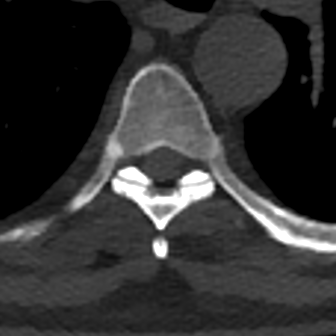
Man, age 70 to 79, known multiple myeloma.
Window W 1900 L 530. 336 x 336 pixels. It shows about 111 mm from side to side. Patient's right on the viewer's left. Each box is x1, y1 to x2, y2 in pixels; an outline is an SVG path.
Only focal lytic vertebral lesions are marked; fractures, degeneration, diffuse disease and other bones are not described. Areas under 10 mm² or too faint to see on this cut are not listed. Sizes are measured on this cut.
Spine CT, axial close-up, 40 keV virtual monoenergetic image; low-dose technique without contrast.
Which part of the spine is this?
The slice lies in the thoracic spine.
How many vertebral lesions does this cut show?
No focal lytic lesion is marked on this image.